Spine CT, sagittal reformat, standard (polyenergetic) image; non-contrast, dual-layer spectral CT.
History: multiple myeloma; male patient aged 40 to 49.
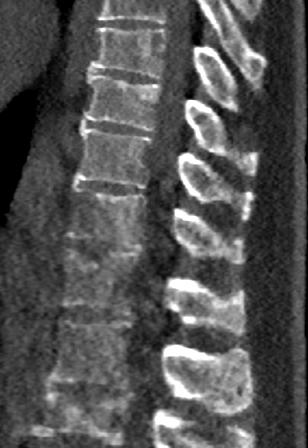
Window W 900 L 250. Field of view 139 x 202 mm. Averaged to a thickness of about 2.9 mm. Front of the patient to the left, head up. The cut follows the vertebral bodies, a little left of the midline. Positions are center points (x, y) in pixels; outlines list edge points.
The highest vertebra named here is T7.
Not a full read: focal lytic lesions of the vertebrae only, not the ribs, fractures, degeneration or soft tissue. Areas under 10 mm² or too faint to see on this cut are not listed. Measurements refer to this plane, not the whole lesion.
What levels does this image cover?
Levels shown: T7 to L2.
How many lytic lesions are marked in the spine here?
Six osteolytic lesions.
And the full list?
Partly shown osteolytic lesion, outline (135, 0) (167, 0) (167, 8) (154, 15) (144, 13) (141, 10) (133, 11) (132, 8) (137, 7).
6 x 4 mm osteolytic lesion, at center (111, 37).
9 x 6 mm osteolytic lesion, at center (157, 43).
10 x 6 mm osteolytic lesion, at center (146, 154).
12 x 8 mm osteolytic lesion, outline (79, 193) (93, 193) (92, 195) (95, 198) (91, 200) (96, 201) (97, 203) (91, 211) (74, 210) (76, 202) (73, 199).
10 x 6 mm osteolytic lesion, at center (85, 227).